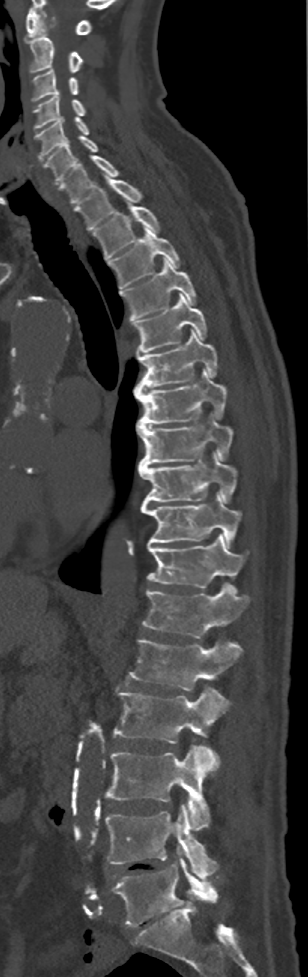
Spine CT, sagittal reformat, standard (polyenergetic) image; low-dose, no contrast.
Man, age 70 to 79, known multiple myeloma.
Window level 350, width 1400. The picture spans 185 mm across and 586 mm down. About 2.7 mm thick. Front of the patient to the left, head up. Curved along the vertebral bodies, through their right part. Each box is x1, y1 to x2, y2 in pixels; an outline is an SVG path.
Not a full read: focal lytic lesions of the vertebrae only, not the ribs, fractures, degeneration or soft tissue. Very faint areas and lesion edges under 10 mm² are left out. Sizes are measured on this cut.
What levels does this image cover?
Levels shown: C1 to L5.
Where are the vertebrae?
C1: x1=26 y1=9 x2=90 y2=37
C2: x1=26 y1=36 x2=82 y2=72
C3: x1=31 y1=68 x2=78 y2=101
C4: x1=34 y1=93 x2=85 y2=127
C5: x1=35 y1=117 x2=88 y2=160
C6: x1=43 y1=136 x2=97 y2=183
C7: x1=57 y1=155 x2=118 y2=202
T1: x1=74 y1=179 x2=142 y2=229
T2: x1=92 y1=206 x2=159 y2=258
T3: x1=108 y1=227 x2=178 y2=287
T4: x1=121 y1=259 x2=195 y2=319
T5: x1=132 y1=294 x2=207 y2=353
T6: x1=134 y1=331 x2=216 y2=390
T7: x1=134 y1=370 x2=226 y2=426
T8: x1=137 y1=418 x2=233 y2=467
T9: x1=139 y1=454 x2=236 y2=506
T10: x1=141 y1=494 x2=240 y2=546
T11: x1=148 y1=534 x2=245 y2=591
T12: x1=142 y1=583 x2=249 y2=638
L1: x1=129 y1=638 x2=240 y2=690
L2: x1=113 y1=686 x2=229 y2=769
L3: x1=106 y1=745 x2=212 y2=829
L4: x1=106 y1=805 x2=217 y2=878
L5: x1=113 y1=859 x2=217 y2=926
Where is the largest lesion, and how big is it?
Focal osteolytic lesion, 12 by 8 mm, at x1=125 y1=260 x2=141 y2=277.
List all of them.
- Focal osteolytic lesion, 12 by 8 mm, at x1=125 y1=260 x2=141 y2=277.
- Focal osteolytic lesion, 7 by 5 mm, at x1=127 y1=713 x2=135 y2=724.
- Focal osteolytic lesion, 8 by 5 mm, at x1=157 y1=877 x2=166 y2=889.